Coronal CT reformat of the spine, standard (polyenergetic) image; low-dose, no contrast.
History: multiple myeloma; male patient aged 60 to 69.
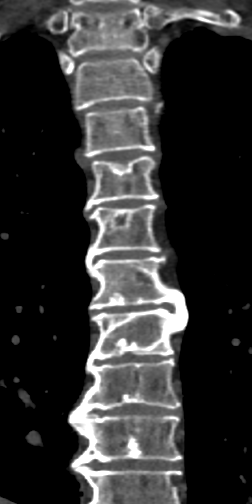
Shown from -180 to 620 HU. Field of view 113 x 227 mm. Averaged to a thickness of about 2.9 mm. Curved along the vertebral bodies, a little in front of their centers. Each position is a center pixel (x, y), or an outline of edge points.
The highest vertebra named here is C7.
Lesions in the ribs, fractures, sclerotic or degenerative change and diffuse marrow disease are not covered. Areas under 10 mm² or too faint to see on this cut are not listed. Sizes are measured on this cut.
Vertebrae in view: C7 to T10.
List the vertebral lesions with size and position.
5 by 3 mm focal osteolytic lesion, at center (84, 22). 6 by 4 mm focal osteolytic lesion, at center (139, 37). Focal osteolytic lesion, 7 by 2 mm, at center (141, 135). Focal osteolytic lesion, 8 by 4 mm, at center (143, 278). Focal osteolytic lesion, 6 by 4 mm, at center (174, 480).
In all, five focal osteolytic lesions on this image.